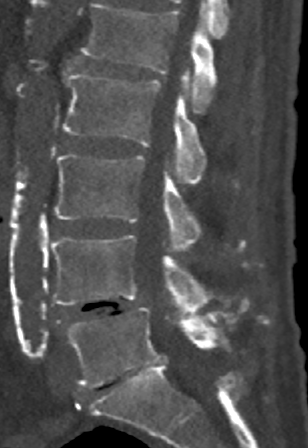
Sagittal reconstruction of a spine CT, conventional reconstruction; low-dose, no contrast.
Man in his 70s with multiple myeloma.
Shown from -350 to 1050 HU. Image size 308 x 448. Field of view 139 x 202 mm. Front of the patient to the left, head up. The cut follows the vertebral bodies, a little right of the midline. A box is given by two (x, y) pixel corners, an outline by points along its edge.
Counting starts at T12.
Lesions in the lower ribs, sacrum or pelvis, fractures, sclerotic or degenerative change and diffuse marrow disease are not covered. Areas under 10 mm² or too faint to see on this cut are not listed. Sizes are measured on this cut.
Levels shown: T12 to L5.
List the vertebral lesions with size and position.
No lytic lesion is recorded on this cut.